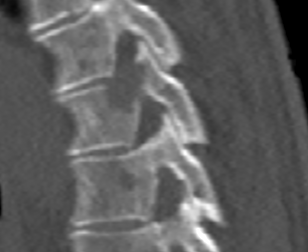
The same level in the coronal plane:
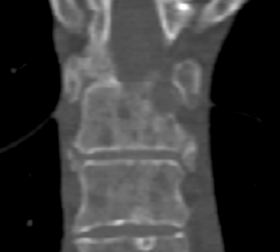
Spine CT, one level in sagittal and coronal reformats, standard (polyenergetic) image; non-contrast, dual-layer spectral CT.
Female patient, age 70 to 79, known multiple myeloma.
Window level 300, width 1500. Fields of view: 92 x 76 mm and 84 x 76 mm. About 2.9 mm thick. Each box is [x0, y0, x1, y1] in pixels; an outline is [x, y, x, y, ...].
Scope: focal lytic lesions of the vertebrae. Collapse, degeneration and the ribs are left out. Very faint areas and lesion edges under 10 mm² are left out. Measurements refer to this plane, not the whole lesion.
The pictures show the thoracic spine.
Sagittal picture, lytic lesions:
- 0.9 x 0.6 cm focal osteolytic lesion, at [107, 86, 131, 110].
- 0.6 x 0.4 cm focal osteolytic lesion, at [119, 171, 134, 188].
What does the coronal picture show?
0.6 x 0.4 cm focal osteolytic lesion, at [98, 126, 113, 145].
0.5 x 0.3 cm focal osteolytic lesion, at [117, 103, 129, 118].
0.8 x 0.6 cm focal osteolytic lesion, at [150, 90, 171, 113].
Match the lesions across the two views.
Sagittal [107, 86, 131, 110] matches coronal [150, 90, 171, 113]; AP 7 mm, transverse 6 mm, craniocaudal 7 mm.